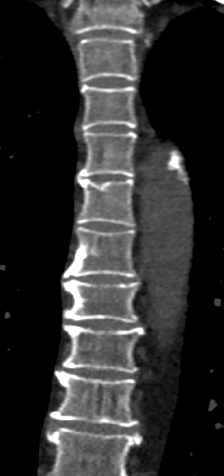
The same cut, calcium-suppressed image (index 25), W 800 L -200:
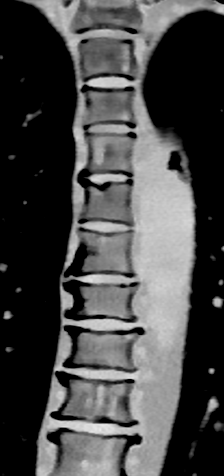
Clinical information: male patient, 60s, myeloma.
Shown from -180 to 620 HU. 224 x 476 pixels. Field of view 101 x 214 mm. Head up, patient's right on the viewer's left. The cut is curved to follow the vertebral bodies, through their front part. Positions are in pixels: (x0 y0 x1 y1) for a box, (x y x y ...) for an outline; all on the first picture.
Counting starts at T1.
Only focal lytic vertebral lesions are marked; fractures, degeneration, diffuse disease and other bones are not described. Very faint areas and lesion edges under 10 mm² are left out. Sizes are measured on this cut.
First image: coronal reconstruction of a spine CT, conventional image; low-dose technique without contrast.
Vertebrae in view: T1 to T10.
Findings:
| Finding | Size | Location |
|---|---|---|
| focal lytic lesion | 9 x 4 mm | (95 144 105 163) |
| focal lytic lesion | 4 x 3 mm | (84 400 92 408) |